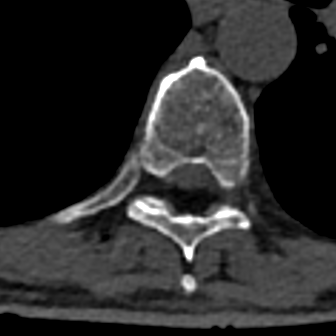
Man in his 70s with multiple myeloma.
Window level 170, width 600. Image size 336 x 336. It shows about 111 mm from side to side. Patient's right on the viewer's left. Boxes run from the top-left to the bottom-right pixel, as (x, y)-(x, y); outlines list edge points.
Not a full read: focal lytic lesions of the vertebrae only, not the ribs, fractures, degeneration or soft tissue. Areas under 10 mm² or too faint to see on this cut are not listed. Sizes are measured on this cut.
Spine CT, axial close-up, conventional image; low-dose technique without contrast.
The slice lies in the thoracic spine.
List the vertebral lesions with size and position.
No lytic lesion is recorded on this cut.